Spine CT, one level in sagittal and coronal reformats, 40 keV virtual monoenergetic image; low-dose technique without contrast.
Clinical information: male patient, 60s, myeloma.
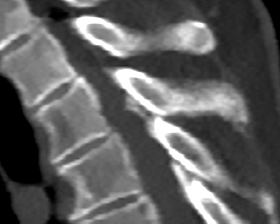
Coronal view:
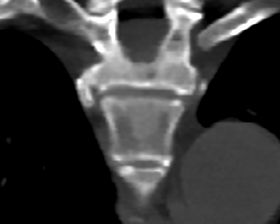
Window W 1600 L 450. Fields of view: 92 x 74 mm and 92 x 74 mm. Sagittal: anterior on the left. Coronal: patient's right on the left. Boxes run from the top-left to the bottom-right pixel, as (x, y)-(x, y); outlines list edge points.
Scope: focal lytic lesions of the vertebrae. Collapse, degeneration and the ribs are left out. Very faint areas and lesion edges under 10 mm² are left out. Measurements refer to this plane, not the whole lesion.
Thoracic spine.
The pictures are centered on T3. Also in view: T1, T2, T4 and T5.
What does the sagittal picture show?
- 9 mm focal osteolytic lesion, at (50, 112)-(70, 137).
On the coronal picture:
- 9 mm focal osteolytic lesion, at (115, 115)-(132, 138).
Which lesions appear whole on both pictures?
The lesion at (50, 112)-(70, 137) (sagittal) is the one at (115, 115)-(132, 138) (coronal): 7 mm front to back, 6 mm side to side, 8 mm tall.